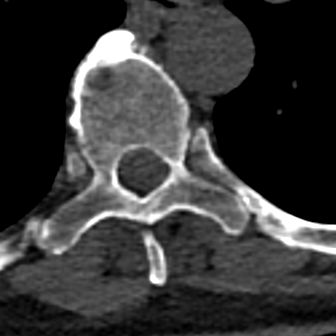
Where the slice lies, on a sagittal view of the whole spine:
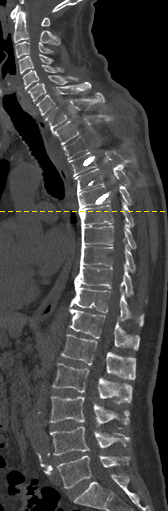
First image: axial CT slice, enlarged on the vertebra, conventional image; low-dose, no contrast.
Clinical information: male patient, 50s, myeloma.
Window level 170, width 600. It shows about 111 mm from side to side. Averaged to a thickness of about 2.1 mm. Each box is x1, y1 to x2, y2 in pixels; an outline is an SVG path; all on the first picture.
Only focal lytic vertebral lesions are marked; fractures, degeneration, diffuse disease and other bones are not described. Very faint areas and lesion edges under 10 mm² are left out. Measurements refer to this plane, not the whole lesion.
The slice cuts parts of T6 and T7.
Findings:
Focal osteolytic lesion, 10 by 7 mm, outline M105 67L114 68V84L105 90L89 87V81Z; attenuation near 20 HU.
Summary: one focal osteolytic lesion.